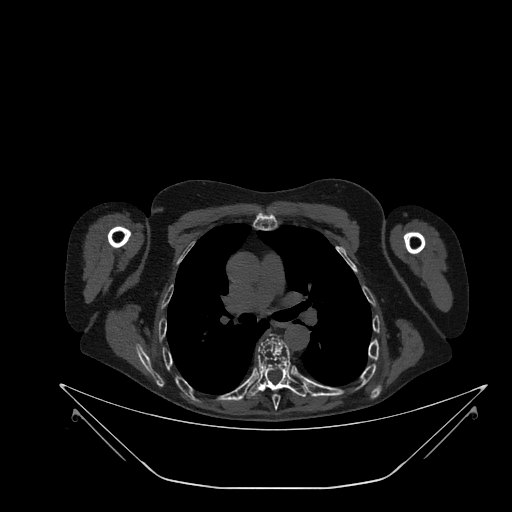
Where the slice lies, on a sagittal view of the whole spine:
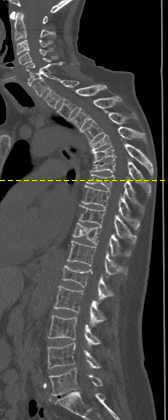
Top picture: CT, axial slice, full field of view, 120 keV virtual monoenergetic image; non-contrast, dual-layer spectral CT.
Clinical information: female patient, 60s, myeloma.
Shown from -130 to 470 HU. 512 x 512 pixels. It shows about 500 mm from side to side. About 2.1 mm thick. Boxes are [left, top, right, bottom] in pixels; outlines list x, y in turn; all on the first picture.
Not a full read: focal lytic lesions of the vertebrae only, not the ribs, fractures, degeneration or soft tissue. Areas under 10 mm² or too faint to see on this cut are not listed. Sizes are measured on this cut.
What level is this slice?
Levels in the slice: T7 and T8.
The vertebra's cross-section is at [247, 337, 306, 396].
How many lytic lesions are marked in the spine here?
Two focal lytic lesions.
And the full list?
1.4 x 0.7 cm focal lytic lesion, in 4 parts (size of the first), [266, 360, 279, 366], [265, 351, 273, 357], [258, 352, 263, 361] and [265, 344, 270, 349].
1.4 x 1.0 cm focal lytic lesion, at [276, 345, 286, 357].